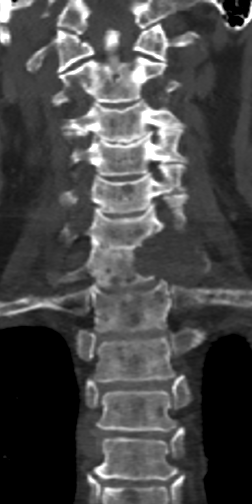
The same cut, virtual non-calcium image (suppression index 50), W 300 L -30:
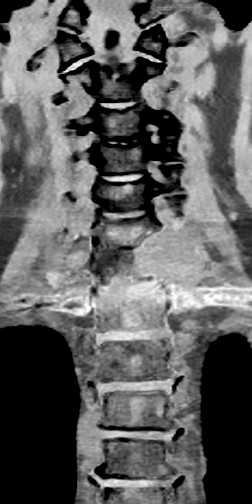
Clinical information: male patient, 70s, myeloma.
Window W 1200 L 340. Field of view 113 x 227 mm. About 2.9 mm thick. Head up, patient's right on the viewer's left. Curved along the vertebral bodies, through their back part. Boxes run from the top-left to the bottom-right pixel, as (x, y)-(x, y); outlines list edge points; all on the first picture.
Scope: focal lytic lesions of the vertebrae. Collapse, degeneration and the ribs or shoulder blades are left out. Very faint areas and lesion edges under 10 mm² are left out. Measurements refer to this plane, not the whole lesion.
Top picture: coronal CT reformat of the spine, conventional reconstruction; unenhanced low-dose dual-energy scan.
Vertebrae in view: C1 to T5.
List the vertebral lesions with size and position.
[{"label": "lytic lesion", "size": "7 mm", "location": "(109, 119)-(116, 134)"},
{"label": "lytic lesion", "size": "5 mm", "location": "(122, 185)-(132, 192)"},
{"label": "lytic lesion", "size": "9 mm", "location": "(127, 228)-(142, 242)"},
{"label": "lytic lesion", "size": "5 mm", "location": "(111, 277)-(120, 285)"},
{"label": "lytic lesion", "size": "20 mm", "location": "(133, 235)-(166, 276)", "density": "mean about 20 HU"},
{"label": "lytic lesion", "size": "5 mm", "location": "(131, 313)-(139, 324)"},
{"label": "lytic lesion", "size": "6 mm", "location": "(129, 355)-(141, 365)"},
{"label": "lytic lesion", "size": "11 mm", "location": "(131, 397)-(145, 419)", "density": "mean about 120 HU"},
{"label": "lytic lesion", "size": "4 mm", "location": "(157, 407)-(162, 416)"},
{"label": "lytic lesion", "size": "partly shown", "location": "(122, 489)-(138, 503)"}]